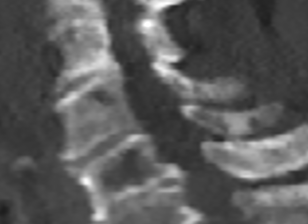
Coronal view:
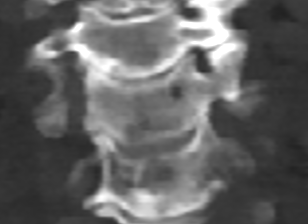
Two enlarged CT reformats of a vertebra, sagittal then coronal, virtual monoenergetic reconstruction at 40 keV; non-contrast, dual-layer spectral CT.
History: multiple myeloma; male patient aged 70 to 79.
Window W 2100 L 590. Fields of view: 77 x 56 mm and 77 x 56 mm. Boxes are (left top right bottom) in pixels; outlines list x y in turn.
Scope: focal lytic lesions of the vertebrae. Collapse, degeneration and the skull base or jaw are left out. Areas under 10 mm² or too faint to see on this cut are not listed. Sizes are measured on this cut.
The pictures show the cervical spine.
The pictures are centered on C4. Also in view: C2, C3, C5, C6 and C7.
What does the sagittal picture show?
Lytic lesion, 5 by 3 mm, at (92 91 111 105). Lytic lesion, 12 by 8 mm, at (103 149 141 189).
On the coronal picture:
Lytic lesion, 5 by 3 mm, at (150 169 167 182).
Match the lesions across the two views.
Sagittal (103 149 141 189) matches coronal (150 169 167 182).